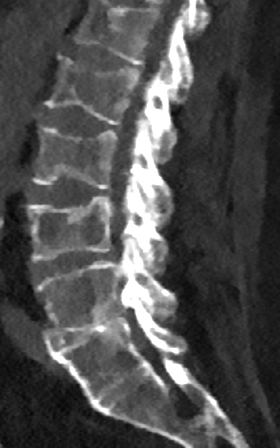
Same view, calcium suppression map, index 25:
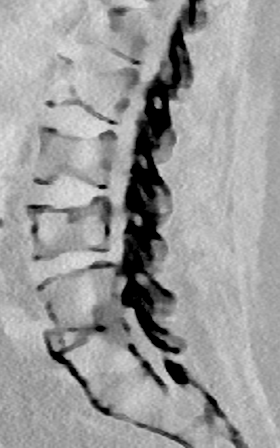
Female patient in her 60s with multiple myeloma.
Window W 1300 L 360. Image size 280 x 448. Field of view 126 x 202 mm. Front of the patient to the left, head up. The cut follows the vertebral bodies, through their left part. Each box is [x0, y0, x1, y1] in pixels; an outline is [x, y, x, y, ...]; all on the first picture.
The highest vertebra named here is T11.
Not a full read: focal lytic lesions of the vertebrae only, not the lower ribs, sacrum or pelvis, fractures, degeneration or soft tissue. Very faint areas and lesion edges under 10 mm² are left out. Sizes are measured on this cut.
Top picture: spine CT, sagittal reformat, 40 keV virtual monoenergetic image; low-dose technique without contrast.
Vertebrae in view: T11 to L5.
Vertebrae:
T11: [152, 0, 207, 30]; T12: [76, 0, 193, 92]; L1: [47, 57, 178, 158]; L2: [34, 120, 172, 222]; L3: [29, 177, 167, 270]; L4: [38, 237, 176, 356]; L5: [55, 303, 184, 400]
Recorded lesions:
Focal lytic lesion, 1.6 x 1.1 cm, at [38, 213, 66, 241]. Focal lytic lesion, 1.4 x 0.9 cm, at [81, 214, 102, 244]. Focal lytic lesion, 2.1 x 1.8 cm, outline [85, 273, 89, 273, 89, 282, 96, 297, 89, 312, 85, 312, 86, 309, 80, 305, 79, 297, 84, 295, 83, 290, 80, 290, 75, 294, 72, 301, 68, 300, 57, 306, 57, 299, 65, 293, 64, 290, 57, 290, 57, 282, 62, 281, 71, 286, 74, 281]. 0.9 x 0.6 cm focal lytic lesion, at [117, 352, 136, 366].
In all, four focal lytic lesions on this image. The largest measures 2.1 x 1.8 cm.